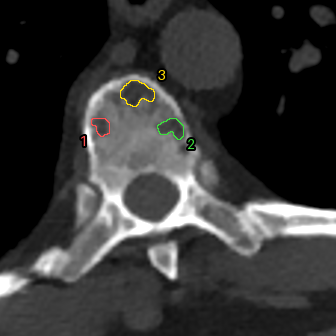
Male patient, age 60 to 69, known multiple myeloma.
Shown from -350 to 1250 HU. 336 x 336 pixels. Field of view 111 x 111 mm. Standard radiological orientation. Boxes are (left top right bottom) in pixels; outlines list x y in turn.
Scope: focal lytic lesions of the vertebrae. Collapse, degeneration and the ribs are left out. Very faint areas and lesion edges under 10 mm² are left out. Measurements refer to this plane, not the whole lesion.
Transverse CT image centered on the spine, 40 keV virtual monoenergetic image; unenhanced low-dose dual-energy scan.
Region: thoracic spine.
The vertebra's cross-section is at (56 75 261 281).
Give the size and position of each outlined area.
1. 7 x 4 mm osteolytic lesion, at (92 119 108 135).
2. Osteolytic lesion, 9 x 6 mm, at (158 119 182 138).
3. 11 x 8 mm osteolytic lesion, at (121 81 153 105).